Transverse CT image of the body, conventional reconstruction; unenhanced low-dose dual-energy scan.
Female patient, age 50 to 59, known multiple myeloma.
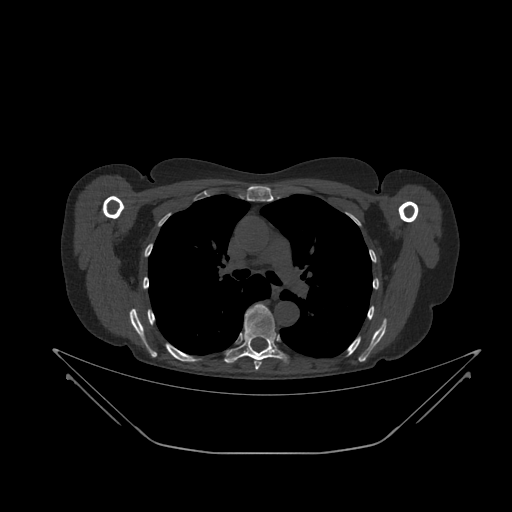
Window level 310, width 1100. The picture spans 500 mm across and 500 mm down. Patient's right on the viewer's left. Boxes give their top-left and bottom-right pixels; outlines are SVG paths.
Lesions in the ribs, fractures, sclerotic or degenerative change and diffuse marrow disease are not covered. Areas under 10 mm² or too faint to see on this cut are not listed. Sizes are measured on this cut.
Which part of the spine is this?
Thoracic spine.
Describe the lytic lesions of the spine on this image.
No lytic lesion is recorded on this cut.